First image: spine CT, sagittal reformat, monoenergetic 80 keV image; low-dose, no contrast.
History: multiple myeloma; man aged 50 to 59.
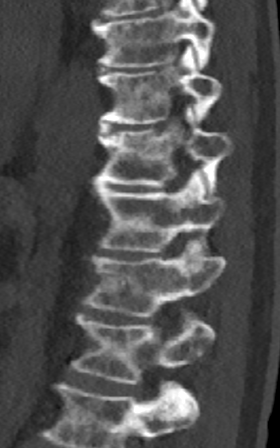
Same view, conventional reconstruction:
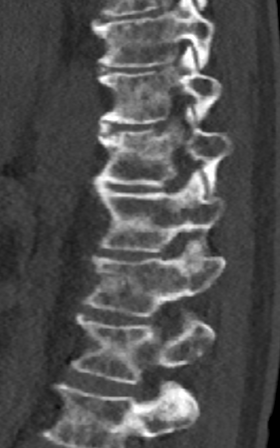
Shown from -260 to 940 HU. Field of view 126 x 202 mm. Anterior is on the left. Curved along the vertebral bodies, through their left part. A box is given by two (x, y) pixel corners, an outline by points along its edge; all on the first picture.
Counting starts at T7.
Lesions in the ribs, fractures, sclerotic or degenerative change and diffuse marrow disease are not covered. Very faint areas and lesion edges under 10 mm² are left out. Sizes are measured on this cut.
Levels shown: T7 to L2.
Lesions:
| Label | Size on this cut | Position |
|---|---|---|
| lytic lesion | 5 mm | (136, 1)-(146, 9) |
| lytic lesion | 13 mm | outline (153, 45) (164, 45) (167, 49) (164, 53) (154, 57) (151, 61) (142, 62) (142, 60) (147, 57) (142, 54) (141, 49) |
| lytic lesion | 8 mm | (148, 107)-(165, 115) |
| lytic lesion | 22 mm | outline (119, 161) (127, 161) (130, 165) (142, 165) (145, 167) (149, 167) (152, 162) (159, 162) (165, 168) (156, 178) (141, 175) (130, 178) (117, 170) (116, 167) (119, 166) |
| lytic lesion | 29 mm | seen as 2 separate areas, of which the first was measured, outline (120, 199) (153, 201) (163, 205) (171, 214) (176, 215) (179, 221) (172, 223) (157, 223) (153, 219) (151, 213) (141, 211) (122, 213) (117, 207) (117, 202) and (111, 234)-(129, 245) |
| lytic lesion | 12 mm | seen as 2 separate areas, of which the first was measured, (132, 263)-(155, 287) and (98, 293)-(109, 303) |
| lytic lesion | 6 mm | (84, 357)-(95, 365) |
| lytic lesion | 6 mm | seen as 3 separate areas, of which the first was measured, (114, 332)-(125, 344), (99, 329)-(110, 334) and (133, 330)-(141, 337) |
| lytic lesion | 9 mm | (106, 365)-(125, 375) |
| lytic lesion | 16 mm | seen as 3 separate areas, of which the first was measured, outline (105, 401) (127, 403) (127, 406) (121, 407) (121, 415) (116, 421) (102, 418) (98, 419) (96, 417) (96, 414) (103, 410), (88, 432)-(107, 447) and (73, 397)-(87, 403) |